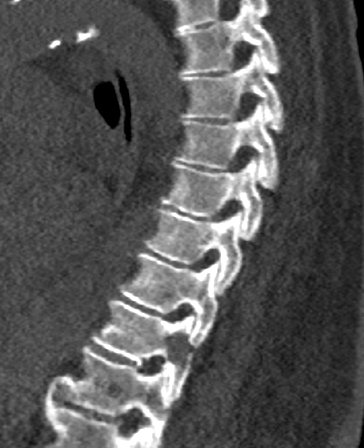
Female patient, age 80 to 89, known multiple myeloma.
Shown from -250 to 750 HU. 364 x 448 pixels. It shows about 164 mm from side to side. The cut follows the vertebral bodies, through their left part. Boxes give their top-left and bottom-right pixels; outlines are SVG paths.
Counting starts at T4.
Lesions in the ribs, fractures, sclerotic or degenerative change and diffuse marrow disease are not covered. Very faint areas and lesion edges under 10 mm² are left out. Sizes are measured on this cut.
Sagittal reconstruction of a spine CT, conventional image; non-contrast, dual-layer spectral CT.
Levels shown: T4 to L1.
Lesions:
Focal osteolytic lesion, 16 mm, outline M178 332L187 337L188 343L197 351L189 352L185 356L183 366H180L179 362L170 360L168 348L163 342L168 336L176 335Z.